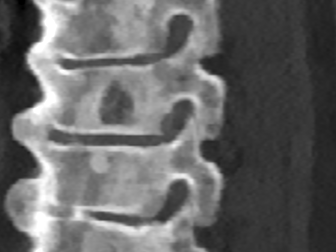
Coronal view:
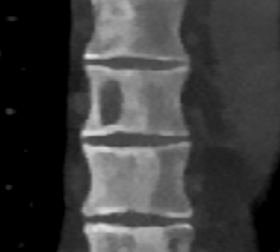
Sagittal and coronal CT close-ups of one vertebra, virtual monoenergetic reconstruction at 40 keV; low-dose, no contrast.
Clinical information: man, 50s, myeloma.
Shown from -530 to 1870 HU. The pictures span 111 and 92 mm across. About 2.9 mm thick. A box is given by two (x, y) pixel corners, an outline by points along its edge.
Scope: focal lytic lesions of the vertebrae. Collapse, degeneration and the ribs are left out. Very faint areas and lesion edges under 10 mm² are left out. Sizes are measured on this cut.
Thoracic spine.
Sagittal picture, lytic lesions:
- 6 mm osteolytic lesion, at (96, 34)-(109, 47).
- 14 mm osteolytic lesion, at (102, 81)-(130, 123).
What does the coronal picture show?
- 15 mm osteolytic lesion, at (101, 80)-(123, 124).
- Partly shown osteolytic lesion, at (169, 238)-(180, 251).
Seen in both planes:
The lesion at (102, 81)-(130, 123) (sagittal) is the one at (101, 80)-(123, 124) (coronal): 9 mm front to back, 7 mm side to side, 15 mm tall.